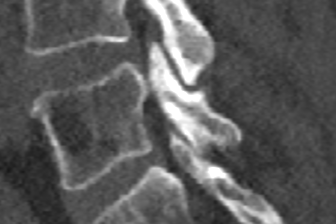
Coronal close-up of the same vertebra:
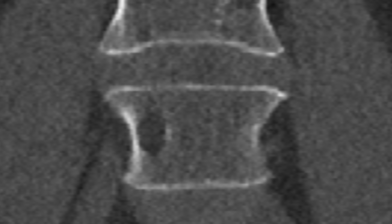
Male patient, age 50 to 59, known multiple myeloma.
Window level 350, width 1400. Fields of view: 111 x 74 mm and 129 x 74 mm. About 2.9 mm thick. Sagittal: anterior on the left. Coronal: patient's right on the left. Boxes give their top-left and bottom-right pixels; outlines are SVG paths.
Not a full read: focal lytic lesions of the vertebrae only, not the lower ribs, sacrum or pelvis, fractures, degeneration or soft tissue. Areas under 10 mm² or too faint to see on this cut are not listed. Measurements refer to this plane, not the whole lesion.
Spine CT, one level in sagittal and coronal reformats, conventional reconstruction; non-contrast, dual-layer spectral CT.
Lumbar spine.
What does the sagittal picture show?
| Finding | Size | Location |
|---|---|---|
| focal osteolytic lesion | 27 x 12 mm | outline M54 99L63 103L67 109L78 112L90 134L106 135L112 139L115 153L102 159L96 155L97 144L88 141V148L73 155L60 143L51 122V102Z |
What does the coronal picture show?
| Label | Size on this cut | Position |
|---|---|---|
| focal osteolytic lesion | partly visible | x1=237 y1=0 x2=253 y2=8 |
| focal osteolytic lesion | 15 x 9 mm | x1=139 y1=111 x2=165 y2=155 |
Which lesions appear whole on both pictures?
The lesion at x1=51 y1=99 x2=115 y2=159 (sagittal) is the one at x1=139 y1=111 x2=165 y2=155 (coronal): 21 mm front to back, 9 mm side to side, 20 mm tall.